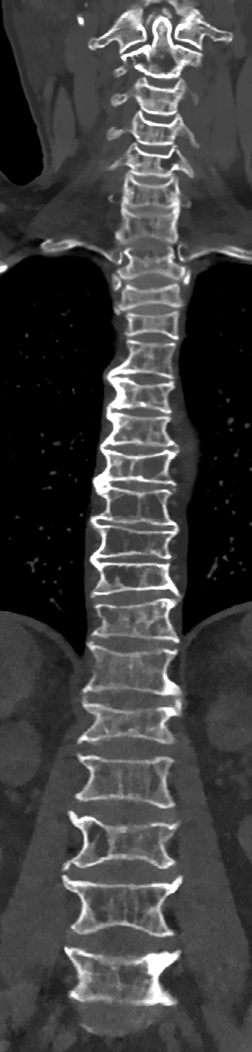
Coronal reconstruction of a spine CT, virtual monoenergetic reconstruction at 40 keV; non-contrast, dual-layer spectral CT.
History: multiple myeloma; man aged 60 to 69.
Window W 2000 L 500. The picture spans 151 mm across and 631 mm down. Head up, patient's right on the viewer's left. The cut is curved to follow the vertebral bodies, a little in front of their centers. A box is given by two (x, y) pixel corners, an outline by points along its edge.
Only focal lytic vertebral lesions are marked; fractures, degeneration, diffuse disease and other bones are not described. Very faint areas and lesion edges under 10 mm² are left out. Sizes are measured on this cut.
The image shows C1 to L5.
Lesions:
| Label | Size on this cut | Position |
|---|---|---|
| lytic lesion | 10 mm | (135, 55)-(148, 66) |
| lytic lesion | 15 mm | (151, 51)-(174, 72) |
| lytic lesion | 7 mm | (141, 89)-(150, 97) |
| lytic lesion | 6 mm | (164, 129)-(168, 138) |
| lytic lesion | 5 mm | (139, 155)-(143, 162) |
| lytic lesion | 13 mm | (161, 151)-(178, 169) |
| lytic lesion | 7 mm | (159, 192)-(164, 202) |
| lytic lesion | 6 mm | (167, 184)-(174, 192) |
| lytic lesion | 9 mm | seen as 2 separate areas, of which the first was measured, (130, 219)-(135, 233) and (143, 218)-(151, 231) |
| lytic lesion | 6 mm | (167, 291)-(174, 298) |
| lytic lesion | 9 mm | seen as 2 separate areas, of which the first was measured, (166, 317)-(173, 331) and (133, 319)-(142, 329) |
| lytic lesion | 10 mm | (130, 356)-(144, 367) |
| lytic lesion | 16 mm | (153, 349)-(168, 372) |
| lytic lesion | 8 mm | (136, 389)-(149, 401) |
| lytic lesion | 13 mm | (128, 421)-(145, 440) |
| lytic lesion | 18 mm | seen as 2 separate areas, of which the first was measured, (141, 456)-(164, 478) and (120, 459)-(129, 475) |
| lytic lesion | 34 mm | outline (125, 494) (135, 495) (138, 502) (145, 502) (146, 496) (149, 494) (158, 495) (163, 519) (159, 520) (150, 516) (148, 513) (147, 517) (144, 517) (139, 512) (128, 516) (112, 515) (110, 503) |
| lytic lesion | 27 mm | seen as 2 separate areas, of which the first was measured, outline (110, 529) (126, 531) (130, 534) (135, 533) (146, 535) (146, 546) (141, 551) (127, 550) (125, 548) (120, 552) (106, 552) (107, 534) and (149, 534)-(163, 548) |
| lytic lesion | 25 mm | seen as 2 separate areas, of which the first was measured, (104, 566)-(144, 586) and (146, 571)-(161, 584) |
| lytic lesion | 12 mm | seen as 3 separate areas, of which the first was measured, (100, 607)-(117, 623), (149, 619)-(166, 634) and (130, 616)-(134, 623) |
| lytic lesion | 17 mm | (95, 655)-(111, 683) |
| lytic lesion | 11 mm | (149, 653)-(166, 667) |
| lytic lesion | 7 mm | (120, 724)-(130, 730) |
| lytic lesion | 16 mm | (141, 712)-(160, 733) |
| lytic lesion | 7 mm | (100, 765)-(109, 776) |
| lytic lesion | 16 mm | seen as 2 separate areas, of which the first was measured, (148, 765)-(160, 791) and (123, 766)-(127, 776) |
| lytic lesion | 21 mm | seen as 3 separate areas, of which the first was measured, (87, 823)-(107, 856), (143, 827)-(161, 861) and (115, 834)-(132, 852) |
| lytic lesion | 26 mm | seen as 2 separate areas, of which the first was measured, outline (138, 890) (140, 891) (140, 894) (145, 897) (148, 893) (148, 890) (151, 890) (155, 894) (156, 901) (153, 904) (150, 904) (148, 902) (145, 903) (145, 906) (142, 909) (142, 917) (140, 919) (137, 919) (135, 915) (134, 918) (130, 921) (125, 916) (120, 918) (118, 915) (118, 907) (114, 901) (117, 900) (122, 902) (124, 907) (122, 912) (123, 914) (127, 914) (129, 912) (126, 905) (131, 902) (133, 905) (133, 911) (136, 914) (139, 909) and outline (91, 887) (99, 888) (106, 895) (109, 893) (110, 890) (114, 891) (113, 893) (108, 895) (107, 901) (101, 906) (101, 909) (107, 913) (107, 919) (105, 921) (96, 919) (95, 913) (91, 907) (92, 898) (86, 898) (86, 891) |
| lytic lesion | 19 mm | seen as 3 separate areas, of which the first was measured, (118, 966)-(149, 983), (94, 962)-(101, 971) and (121, 991)-(127, 997) |